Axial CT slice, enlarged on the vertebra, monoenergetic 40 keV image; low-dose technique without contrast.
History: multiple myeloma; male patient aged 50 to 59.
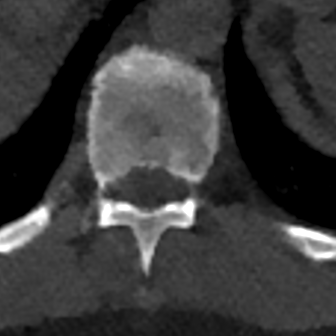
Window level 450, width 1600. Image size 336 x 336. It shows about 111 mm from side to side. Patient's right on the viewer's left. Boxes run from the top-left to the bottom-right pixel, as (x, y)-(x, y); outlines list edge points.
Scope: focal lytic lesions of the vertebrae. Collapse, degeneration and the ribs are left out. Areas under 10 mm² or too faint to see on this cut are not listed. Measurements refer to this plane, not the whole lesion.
Thoracic spine.
Level: T11.
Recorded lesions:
No lytic lesion is recorded on this cut.